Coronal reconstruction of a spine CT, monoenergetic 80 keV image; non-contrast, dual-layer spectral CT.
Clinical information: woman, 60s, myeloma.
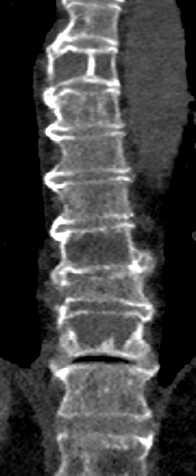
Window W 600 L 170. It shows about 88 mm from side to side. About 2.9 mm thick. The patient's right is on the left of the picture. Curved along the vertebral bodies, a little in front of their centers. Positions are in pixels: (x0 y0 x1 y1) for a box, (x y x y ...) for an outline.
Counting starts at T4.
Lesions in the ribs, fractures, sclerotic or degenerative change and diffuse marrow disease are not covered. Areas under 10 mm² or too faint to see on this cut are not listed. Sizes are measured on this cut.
The image shows T4 to L1.
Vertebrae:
T4: (53 1 120 45)
T5: (48 46 119 85)
T6: (44 87 123 129)
T7: (46 130 130 177)
T8: (46 177 134 227)
T9: (51 223 151 273)
T10: (53 263 151 309)
T11: (57 308 151 358)
T12: (52 362 156 419)
L1: (55 433 151 475)
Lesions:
| Finding | Size | Location |
|---|---|---|
| focal lytic lesion | 1.0 x 0.8 cm | seen as 2 separate areas, of which the first was measured, (93 9 112 27) and (74 6 84 24) |
| focal lytic lesion | 1.9 x 1.2 cm | seen as 2 separate areas, of which the first was measured, outline (67 52 86 55 86 68 82 74 74 75 66 79 53 80 55 75 55 58) and outline (98 54 110 55 110 76 108 78 96 74 96 56) |
| focal lytic lesion | 0.7 x 0.4 cm | (61 108 74 121) |
| focal lytic lesion | 0.8 x 0.4 cm | (105 100 115 117) |
| focal lytic lesion | 0.7 x 0.4 cm | (88 190 99 203) |
| focal lytic lesion | 2.9 x 1.5 cm | outline (96 232 110 238 117 233 123 234 128 249 127 260 120 263 100 264 90 263 86 257 77 261 68 258 66 245 73 236 79 239 85 233) |
| focal lytic lesion | 1.4 x 0.7 cm | (96 281 126 297) |
| focal lytic lesion | 3.3 x 1.6 cm | outline (90 313 120 315 124 318 138 319 138 322 134 324 134 329 120 349 116 348 113 338 105 338 94 347 82 347 76 338 76 332 73 329 66 330 66 322 77 315) |
| focal lytic lesion | 0.5 x 0.4 cm | (87 382 96 392) |
| focal lytic lesion | partly visible | seen as 2 separate areas, outline (137 448 138 452 132 460 138 464 138 468 142 472 141 475 129 475 127 471 120 474 108 473 103 475 98 471 96 460 103 449 128 451) and outline (67 438 73 439 73 453 82 460 82 470 78 475 66 475 68 456 63 444) |